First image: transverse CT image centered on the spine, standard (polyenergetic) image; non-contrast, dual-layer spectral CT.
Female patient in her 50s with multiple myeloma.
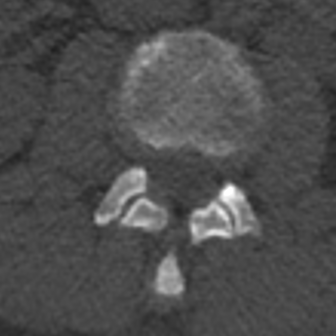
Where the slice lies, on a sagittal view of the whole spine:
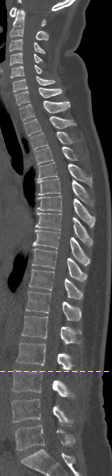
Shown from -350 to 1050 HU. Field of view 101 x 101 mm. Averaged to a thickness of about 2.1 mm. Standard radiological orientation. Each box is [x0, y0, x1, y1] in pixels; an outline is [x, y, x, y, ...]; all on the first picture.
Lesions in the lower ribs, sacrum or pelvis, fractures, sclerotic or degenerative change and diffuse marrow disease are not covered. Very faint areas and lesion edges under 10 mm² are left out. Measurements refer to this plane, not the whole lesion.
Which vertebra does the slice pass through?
Levels in the slice: L2 and L3.
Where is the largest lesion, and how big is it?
No lytic lesion was outlined on this cut.